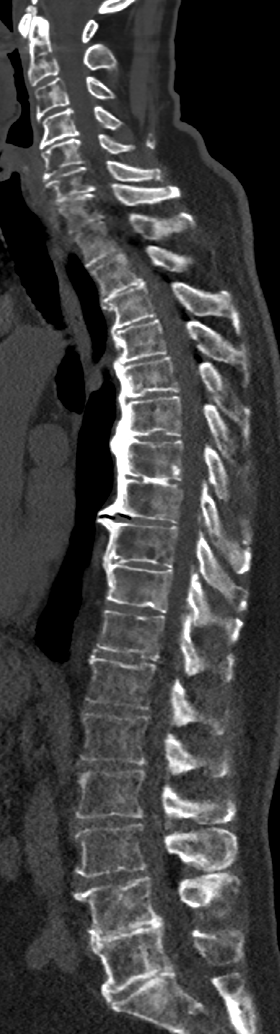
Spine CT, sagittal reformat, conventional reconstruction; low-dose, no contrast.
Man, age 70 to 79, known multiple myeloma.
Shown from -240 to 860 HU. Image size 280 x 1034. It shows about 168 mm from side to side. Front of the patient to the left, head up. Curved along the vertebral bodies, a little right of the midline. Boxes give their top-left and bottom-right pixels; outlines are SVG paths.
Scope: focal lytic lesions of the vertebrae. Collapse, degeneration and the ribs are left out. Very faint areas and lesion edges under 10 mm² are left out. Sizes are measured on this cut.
The image shows C1 to L5.
Vertebrae:
C1: x1=18 y1=6 x2=97 y2=42
C2: x1=28 y1=10 x2=116 y2=86
C3: x1=35 y1=77 x2=115 y2=119
C4: x1=40 y1=106 x2=121 y2=148
C5: x1=43 y1=134 x2=133 y2=179
C6: x1=46 y1=160 x2=160 y2=202
C7: x1=58 y1=183 x2=180 y2=232
T1: x1=75 y1=212 x2=193 y2=266
T2: x1=91 y1=245 x2=188 y2=302
T3: x1=105 y1=281 x2=239 y2=333
T4: x1=113 y1=320 x2=248 y2=384
T5: x1=114 y1=357 x2=250 y2=440
T6: x1=113 y1=396 x2=246 y2=476
T7: x1=111 y1=439 x2=250 y2=543
T8: x1=100 y1=475 x2=250 y2=573
T9: x1=98 y1=518 x2=247 y2=609
T10: x1=103 y1=561 x2=242 y2=640
T11: x1=96 y1=610 x2=232 y2=678
T12: x1=87 y1=655 x2=222 y2=733
L1: x1=80 y1=714 x2=227 y2=775
L2: x1=76 y1=770 x2=235 y2=823
L3: x1=75 y1=825 x2=237 y2=877
L4: x1=74 y1=873 x2=239 y2=940
L5: x1=92 y1=924 x2=242 y2=995
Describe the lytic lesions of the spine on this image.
10 x 5 mm focal osteolytic lesion, in 2 parts (size of the first), x1=35 y1=46 x2=42 y2=62 and x1=45 y1=53 x2=53 y2=61. Focal osteolytic lesion, 16 x 9 mm, at x1=48 y1=148 x2=64 y2=172. 11 x 6 mm focal osteolytic lesion, at x1=61 y1=176 x2=71 y2=192. 6 x 5 mm focal osteolytic lesion, at x1=74 y1=215 x2=82 y2=223. 8 x 4 mm focal osteolytic lesion, at x1=88 y1=200 x2=94 y2=212. Focal osteolytic lesion, 6 x 3 mm, at x1=87 y1=230 x2=97 y2=235. Focal osteolytic lesion, 8 x 6 mm, at x1=105 y1=279 x2=116 y2=290. Focal osteolytic lesion, 6 x 3 mm, at x1=121 y1=277 x2=126 y2=284. Focal osteolytic lesion, 5 x 3 mm, at x1=153 y1=344 x2=158 y2=350. 11 x 5 mm focal osteolytic lesion, at x1=159 y1=377 x2=175 y2=386. 6 x 4 mm focal osteolytic lesion, at x1=147 y1=416 x2=154 y2=424. Focal osteolytic lesion, 11 x 7 mm, at x1=135 y1=463 x2=152 y2=474. Focal osteolytic lesion, 20 x 14 mm, at x1=129 y1=484 x2=152 y2=514. Focal osteolytic lesion, 15 x 10 mm, at x1=118 y1=528 x2=135 y2=552. 7 x 5 mm focal osteolytic lesion, at x1=147 y1=547 x2=154 y2=558. 13 x 6 mm focal osteolytic lesion, at x1=97 y1=891 x2=107 y2=911. Focal osteolytic lesion, 6 x 3 mm, at x1=109 y1=921 x2=115 y2=929. Focal osteolytic lesion, 8 x 6 mm, in 2 parts (size of the first), x1=132 y1=886 x2=145 y2=895 and x1=124 y1=908 x2=139 y2=920. Focal osteolytic lesion, 21 x 12 mm, at x1=111 y1=946 x2=131 y2=979.
Summary: 19 focal osteolytic lesions.